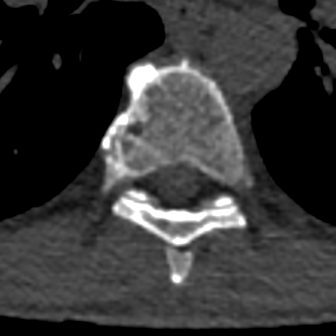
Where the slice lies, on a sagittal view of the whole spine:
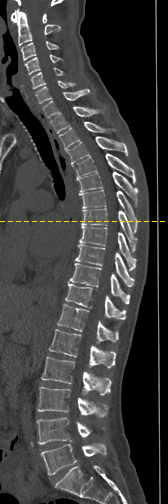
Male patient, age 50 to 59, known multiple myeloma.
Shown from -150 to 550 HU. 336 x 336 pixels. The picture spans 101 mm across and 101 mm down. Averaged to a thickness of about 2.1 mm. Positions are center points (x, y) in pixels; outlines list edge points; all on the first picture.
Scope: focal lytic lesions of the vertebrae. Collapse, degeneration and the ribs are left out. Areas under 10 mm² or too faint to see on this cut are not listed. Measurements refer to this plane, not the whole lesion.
Top picture: axial CT of the spine, zoomed in, conventional reconstruction; low-dose technique without contrast.
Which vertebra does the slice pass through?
Levels in the slice: T6 and T7.
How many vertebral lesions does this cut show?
Two osteolytic lesions.
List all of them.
- 5 x 4 mm osteolytic lesion, at center (134, 129).
- 4 x 3 mm osteolytic lesion, at center (214, 120).